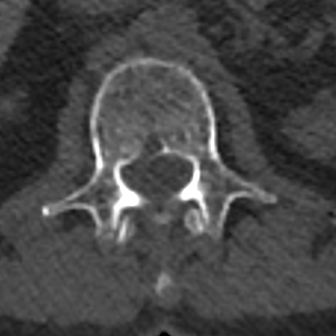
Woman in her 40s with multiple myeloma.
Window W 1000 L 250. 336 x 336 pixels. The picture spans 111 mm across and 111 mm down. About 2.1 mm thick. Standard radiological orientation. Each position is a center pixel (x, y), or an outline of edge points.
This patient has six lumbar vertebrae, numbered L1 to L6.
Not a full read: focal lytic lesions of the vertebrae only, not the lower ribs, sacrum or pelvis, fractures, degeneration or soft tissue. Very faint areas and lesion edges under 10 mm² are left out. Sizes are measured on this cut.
Axial CT of the spine, zoomed in, conventional reconstruction; low-dose, no contrast.
The slice lies in the lumbar spine.
Lesions:
- Osteolytic lesion, 9 mm, at center (150, 145).
- Osteolytic lesion, 6 mm, at center (157, 73).